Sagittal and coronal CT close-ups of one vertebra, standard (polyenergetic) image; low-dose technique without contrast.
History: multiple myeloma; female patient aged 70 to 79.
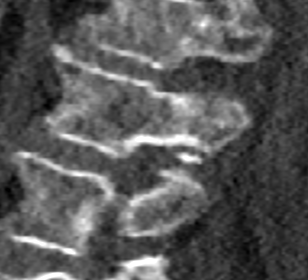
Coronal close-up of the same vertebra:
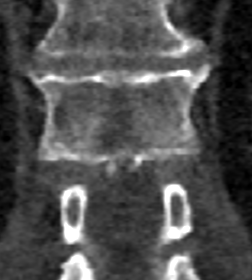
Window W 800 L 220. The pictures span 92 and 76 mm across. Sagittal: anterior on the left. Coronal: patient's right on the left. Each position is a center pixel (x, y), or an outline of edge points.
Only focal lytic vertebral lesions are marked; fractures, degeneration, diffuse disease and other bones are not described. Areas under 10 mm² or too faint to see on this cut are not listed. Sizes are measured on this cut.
Thoracic and lumbar spine.
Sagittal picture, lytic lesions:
Osteolytic lesion, 8 x 4 mm, at center (237, 42). Osteolytic lesion, 12 x 6 mm, outline (113, 104) (120, 106) (120, 114) (125, 121) (142, 120) (143, 123) (131, 132) (125, 133) (121, 127) (105, 118); mean about 30 HU.
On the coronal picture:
6 x 3 mm osteolytic lesion, at center (60, 116).
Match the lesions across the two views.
The lesion at center (124, 118) (sagittal) is the one at center (60, 116) (coronal): 12 mm front to back, 3 mm side to side, 9 mm tall.